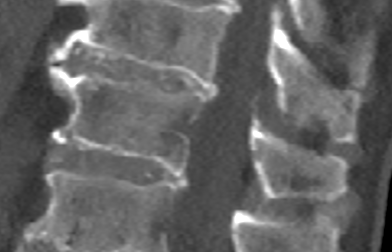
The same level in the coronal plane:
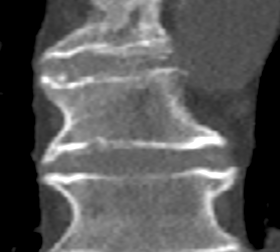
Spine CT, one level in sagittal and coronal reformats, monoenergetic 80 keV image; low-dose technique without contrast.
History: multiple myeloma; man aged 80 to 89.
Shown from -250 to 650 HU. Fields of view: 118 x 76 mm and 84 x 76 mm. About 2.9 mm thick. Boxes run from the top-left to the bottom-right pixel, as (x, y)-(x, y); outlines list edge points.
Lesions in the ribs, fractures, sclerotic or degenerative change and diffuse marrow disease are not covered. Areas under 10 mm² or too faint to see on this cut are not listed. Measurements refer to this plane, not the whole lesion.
Thoracic spine.
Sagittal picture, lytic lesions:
8 mm focal osteolytic lesion, at (112, 14)-(136, 35).
9 mm focal osteolytic lesion, at (164, 16)-(181, 46).
10 mm focal osteolytic lesion, at (83, 86)-(109, 111).
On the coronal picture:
7 mm focal osteolytic lesion, at (133, 89)-(149, 110).
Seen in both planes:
The lesion at (83, 86)-(109, 111) (sagittal) is the one at (133, 89)-(149, 110) (coronal): 8 mm front to back, 5 mm side to side, 8 mm tall.